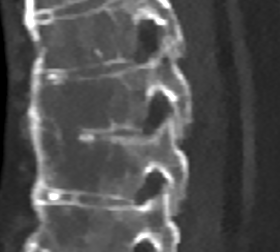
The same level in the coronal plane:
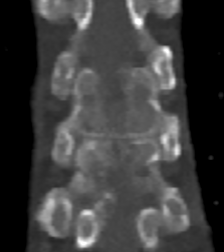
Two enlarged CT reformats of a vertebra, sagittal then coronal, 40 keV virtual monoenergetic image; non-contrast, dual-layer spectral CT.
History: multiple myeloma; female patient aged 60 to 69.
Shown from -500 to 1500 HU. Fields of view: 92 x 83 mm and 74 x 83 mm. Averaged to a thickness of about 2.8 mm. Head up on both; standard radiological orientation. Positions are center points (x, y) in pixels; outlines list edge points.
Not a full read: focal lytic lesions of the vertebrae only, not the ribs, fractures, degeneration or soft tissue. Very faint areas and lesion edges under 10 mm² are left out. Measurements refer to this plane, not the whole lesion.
Region: thoracic spine.
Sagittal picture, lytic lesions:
- Osteolytic lesion, 33 x 17 mm, seen as 2 separate areas, of which the first was measured, outline (46, 120) (54, 129) (53, 136) (58, 145) (63, 145) (66, 140) (83, 143) (89, 150) (103, 145) (109, 159) (119, 152) (132, 167) (126, 168) (120, 177) (101, 173) (96, 188) (92, 190) (68, 185) (66, 178) (55, 169) (42, 144) (47, 129) and outline (71, 81) (87, 82) (98, 87) (108, 86) (111, 89) (105, 111) (106, 124) (64, 126) (44, 113) (42, 92) (51, 88) (58, 93) (61, 86).
- Osteolytic lesion, 5 x 4 mm, at center (138, 92).
- Osteolytic lesion, 15 x 12 mm, at center (70, 225).
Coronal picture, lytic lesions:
Osteolytic lesion, 6 x 4 mm, at center (142, 92).
Osteolytic lesion, 5 x 4 mm, at center (96, 166).
Osteolytic lesion, 5 x 4 mm, at center (141, 171).